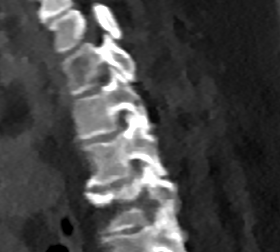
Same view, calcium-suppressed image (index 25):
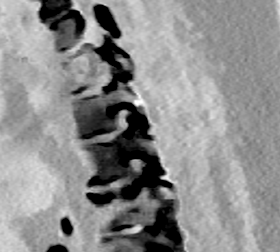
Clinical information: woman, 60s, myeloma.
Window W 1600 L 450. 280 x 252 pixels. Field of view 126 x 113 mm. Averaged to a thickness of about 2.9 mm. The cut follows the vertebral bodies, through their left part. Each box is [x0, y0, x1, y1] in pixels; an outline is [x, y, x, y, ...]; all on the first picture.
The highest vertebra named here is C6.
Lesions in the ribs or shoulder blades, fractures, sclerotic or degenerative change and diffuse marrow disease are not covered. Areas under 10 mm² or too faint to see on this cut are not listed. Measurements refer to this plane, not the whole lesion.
Top picture: sagittal reconstruction of a spine CT, virtual monoenergetic reconstruction at 40 keV; low-dose, no contrast.
Levels shown: C6 to T5.
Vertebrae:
C6: [39, 0, 70, 21]
C7: [50, 4, 120, 51]
T1: [61, 35, 135, 94]
T2: [73, 69, 150, 138]
T3: [84, 115, 166, 186]
T4: [87, 167, 177, 231]
T5: [104, 214, 185, 251]
Findings:
12 mm focal lytic lesion, at [70, 57, 87, 84].
Summary: one focal lytic lesion.